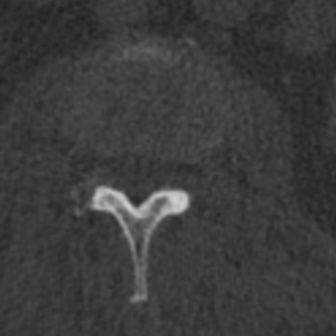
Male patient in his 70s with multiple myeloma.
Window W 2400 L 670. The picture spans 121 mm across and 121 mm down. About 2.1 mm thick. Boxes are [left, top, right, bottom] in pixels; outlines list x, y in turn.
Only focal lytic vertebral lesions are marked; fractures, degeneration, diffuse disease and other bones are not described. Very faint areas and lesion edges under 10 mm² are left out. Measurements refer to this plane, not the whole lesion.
Spine CT, axial close-up, conventional image; low-dose technique without contrast.
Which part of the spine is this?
Lumbar spine.
The vertebra's cross-section is at [90, 186, 189, 301].
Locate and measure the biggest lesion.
No focal lytic lesion is marked on this image.